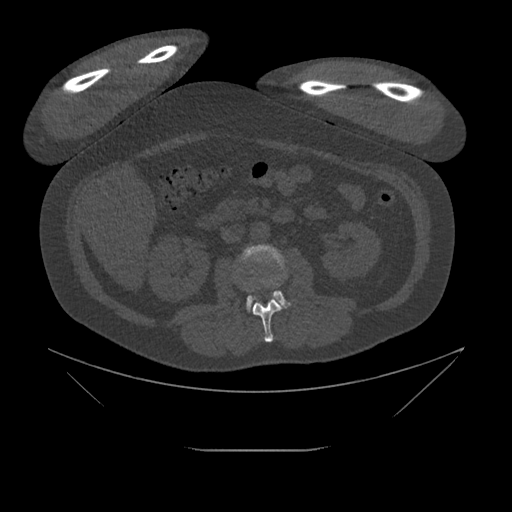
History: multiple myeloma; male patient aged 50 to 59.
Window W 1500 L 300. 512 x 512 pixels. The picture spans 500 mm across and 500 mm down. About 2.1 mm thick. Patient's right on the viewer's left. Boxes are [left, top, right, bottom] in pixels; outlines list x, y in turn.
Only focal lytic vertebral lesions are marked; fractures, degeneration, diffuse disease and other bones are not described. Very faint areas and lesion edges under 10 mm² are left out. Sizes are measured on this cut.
Transverse CT image of the body, standard (polyenergetic) image; unenhanced low-dose dual-energy scan.
Lumbar spine.
Lesions:
No lytic lesion is recorded on this cut.